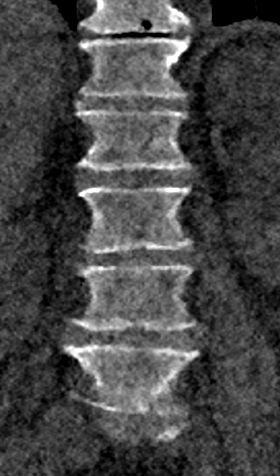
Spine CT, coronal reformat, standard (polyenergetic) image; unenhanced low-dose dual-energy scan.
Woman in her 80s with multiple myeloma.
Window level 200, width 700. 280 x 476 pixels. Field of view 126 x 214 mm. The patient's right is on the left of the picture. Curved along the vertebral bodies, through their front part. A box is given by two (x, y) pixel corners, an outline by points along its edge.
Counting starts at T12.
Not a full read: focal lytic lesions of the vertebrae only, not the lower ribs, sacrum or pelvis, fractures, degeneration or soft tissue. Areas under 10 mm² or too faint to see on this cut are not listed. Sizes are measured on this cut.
The image shows T12 to L5.
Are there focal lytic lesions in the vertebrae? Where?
[{"label": "lytic lesion", "size": "9 by 5 mm", "location": "(103, 150)-(121, 161)"},
{"label": "lytic lesion", "size": "7 by 4 mm", "location": "(161, 277)-(174, 288)"}]